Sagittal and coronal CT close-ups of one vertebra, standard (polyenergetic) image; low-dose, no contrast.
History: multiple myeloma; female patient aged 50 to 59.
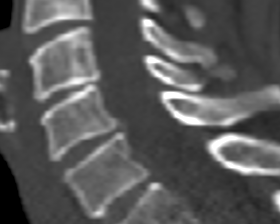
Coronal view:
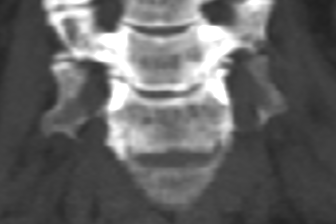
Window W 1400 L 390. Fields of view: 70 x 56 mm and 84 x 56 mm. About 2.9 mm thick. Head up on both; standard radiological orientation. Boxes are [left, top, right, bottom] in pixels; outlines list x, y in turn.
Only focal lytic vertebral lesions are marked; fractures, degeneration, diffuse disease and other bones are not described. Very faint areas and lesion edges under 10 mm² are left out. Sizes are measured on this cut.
The pictures show the cervical and thoracic spine.
Centered on C6. Neighbors in view: C4, C5, C7 and T1.
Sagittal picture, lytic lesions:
No lytic lesion was outlined on this cut.
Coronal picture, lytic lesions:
No lytic lesion was outlined on this cut.